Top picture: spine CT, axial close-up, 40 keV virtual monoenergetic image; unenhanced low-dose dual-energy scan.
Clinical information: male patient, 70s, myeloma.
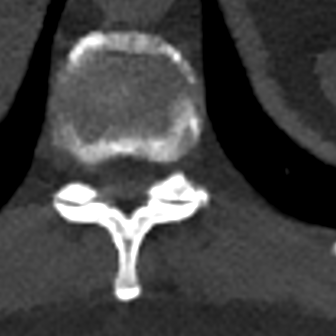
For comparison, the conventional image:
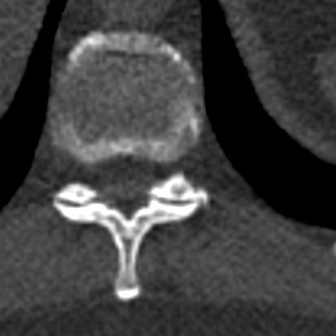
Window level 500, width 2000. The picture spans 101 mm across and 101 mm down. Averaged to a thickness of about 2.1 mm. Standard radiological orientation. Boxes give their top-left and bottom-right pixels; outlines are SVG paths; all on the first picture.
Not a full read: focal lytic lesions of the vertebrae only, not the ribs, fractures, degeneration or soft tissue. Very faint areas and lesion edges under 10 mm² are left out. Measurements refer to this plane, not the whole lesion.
Thoracic spine.
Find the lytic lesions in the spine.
No lytic lesion is recorded on this cut.